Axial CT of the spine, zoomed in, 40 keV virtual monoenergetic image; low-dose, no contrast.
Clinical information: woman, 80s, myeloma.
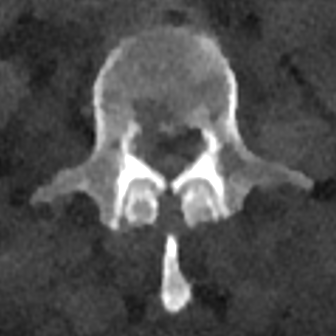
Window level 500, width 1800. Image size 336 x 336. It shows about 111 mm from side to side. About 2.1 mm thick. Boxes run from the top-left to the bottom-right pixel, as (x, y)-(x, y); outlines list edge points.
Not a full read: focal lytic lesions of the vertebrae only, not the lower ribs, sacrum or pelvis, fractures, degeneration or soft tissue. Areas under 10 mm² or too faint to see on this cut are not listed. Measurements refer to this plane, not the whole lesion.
Lumbar spine.
Vertebra: (32, 27)-(310, 229).
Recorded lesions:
- 14 mm osteolytic lesion, at (134, 99)-(172, 123).
- 11 mm osteolytic lesion, at (221, 143)-(242, 177).